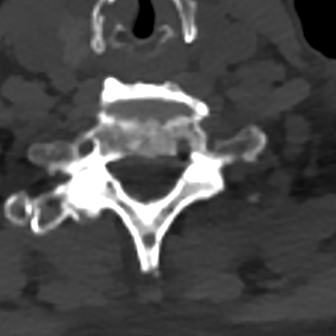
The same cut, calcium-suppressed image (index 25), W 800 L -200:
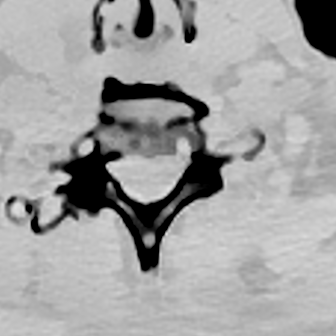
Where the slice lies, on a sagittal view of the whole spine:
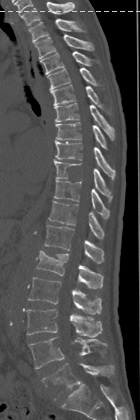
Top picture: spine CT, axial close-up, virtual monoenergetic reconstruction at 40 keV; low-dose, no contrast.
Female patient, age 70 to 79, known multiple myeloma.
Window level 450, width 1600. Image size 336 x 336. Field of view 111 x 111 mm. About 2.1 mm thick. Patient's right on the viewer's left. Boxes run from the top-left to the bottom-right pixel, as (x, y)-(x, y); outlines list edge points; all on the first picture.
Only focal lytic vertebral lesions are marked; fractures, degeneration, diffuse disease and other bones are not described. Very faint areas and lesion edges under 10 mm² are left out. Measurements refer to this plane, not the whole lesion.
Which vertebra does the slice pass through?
Levels in the slice: C6, C7 and T1.
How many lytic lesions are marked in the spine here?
One osteolytic lesion.
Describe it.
6 by 5 mm osteolytic lesion, at (176, 139)-(190, 157).